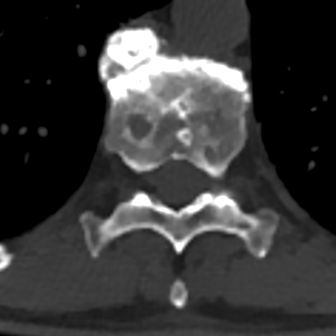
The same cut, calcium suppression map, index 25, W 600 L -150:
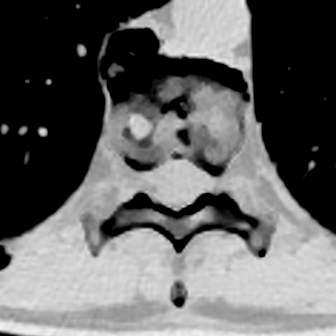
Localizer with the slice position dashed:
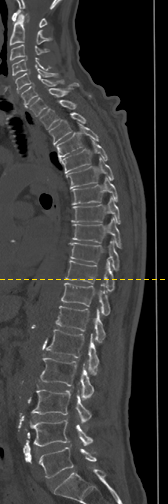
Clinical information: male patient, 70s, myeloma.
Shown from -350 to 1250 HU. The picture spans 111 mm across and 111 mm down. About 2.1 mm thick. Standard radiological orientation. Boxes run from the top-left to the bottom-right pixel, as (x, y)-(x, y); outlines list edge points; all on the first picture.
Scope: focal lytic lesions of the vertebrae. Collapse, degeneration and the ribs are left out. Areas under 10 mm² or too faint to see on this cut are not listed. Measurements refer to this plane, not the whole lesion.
Top picture: axial CT slice, enlarged on the vertebra, monoenergetic 40 keV image; low-dose technique without contrast.
The slice cuts parts of T9 and T10.
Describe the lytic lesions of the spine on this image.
Focal osteolytic lesion, 8 mm, at (128, 114)-(151, 138).
Focal osteolytic lesion, 6 mm, at (205, 148)-(215, 164).